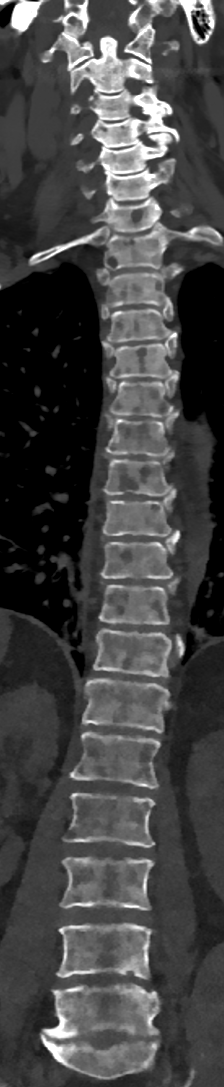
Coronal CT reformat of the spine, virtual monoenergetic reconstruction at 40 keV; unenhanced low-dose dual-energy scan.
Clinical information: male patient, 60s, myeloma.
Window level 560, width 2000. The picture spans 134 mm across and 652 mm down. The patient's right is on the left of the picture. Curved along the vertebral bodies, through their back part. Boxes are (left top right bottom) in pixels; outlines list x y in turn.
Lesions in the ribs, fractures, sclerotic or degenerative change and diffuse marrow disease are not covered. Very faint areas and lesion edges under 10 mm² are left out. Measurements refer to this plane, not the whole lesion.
Vertebrae in view: C1 to L5.
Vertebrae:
C1: (41 26 179 69); C2: (71 36 153 92); C3: (71 86 171 120); C4: (71 108 179 147); C5: (77 134 171 172); C6: (82 159 174 200); C7: (92 197 191 232); T1: (103 225 166 270); T2: (106 273 166 306); T3: (108 309 169 341); T4: (110 344 171 377); T5: (110 381 171 417); T6: (106 419 168 456); T7: (103 460 169 494); T8: (103 501 170 535); T9: (100 542 172 578); T10: (99 585 169 624); T11: (93 629 171 676); T12: (82 679 169 732); L1: (69 732 159 788); L2: (62 792 154 847); L3: (59 858 154 909); L4: (56 923 151 979); L5: (43 985 160 1038)
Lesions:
- Osteolytic lesion, 0.8 x 0.5 cm, at (89 94 98 106).
- Osteolytic lesion, 1.0 x 0.7 cm, at (131 209 143 222).
- Osteolytic lesion, 0.7 x 0.6 cm, at (108 257 117 267).
- Osteolytic lesion, 0.6 x 0.3 cm, at (124 239 133 244).
- Osteolytic lesion, 0.4 x 0.3 cm, at (121 289 126 295).
- Osteolytic lesion, 0.5 x 0.3 cm, at (133 286 140 290).
- Osteolytic lesion, 0.5 x 0.4 cm, at (155 282 161 288).
- Osteolytic lesion, 1.5 x 0.6 cm, at (136 348 146 372).
- Osteolytic lesion, 0.9 x 0.6 cm, at (148 387 158 398).
- Osteolytic lesion, 0.6 x 0.4 cm, at (160 403 166 411).
- Osteolytic lesion, 2.2 x 0.9 cm, at (117 423 150 438).
- Osteolytic lesion, 1.4 x 1.1 cm, at (119 472 138 490).
- Osteolytic lesion, 1.1 x 0.6 cm, at (139 465 149 481).
- Osteolytic lesion, 0.5 x 0.3 cm, at (152 505 159 509).
- Osteolytic lesion, 0.9 x 0.7 cm, at (120 549 131 563).
- Osteolytic lesion, 1.5 x 0.9 cm, seen as 2 separate areas, of which the first was measured, (104 593 124 614) and (123 594 128 601).
- Osteolytic lesion, 1.3 x 0.6 cm, at (151 601 164 620).
- Osteolytic lesion, 0.7 x 0.5 cm, at (122 659 130 667).
- Osteolytic lesion, 0.5 x 0.3 cm, at (79 766 84 773).
- Osteolytic lesion, 0.8 x 0.5 cm, at (88 748 98 755).
- Osteolytic lesion, 0.7 x 0.5 cm, at (97 767 107 776).
- Osteolytic lesion, 1.3 x 0.8 cm, at (139 745 154 761).
- Osteolytic lesion, 0.8 x 0.6 cm, at (64 828 76 837).
- Osteolytic lesion, 1.3 x 1.0 cm, at (76 803 93 823).
- Osteolytic lesion, 0.5 x 0.3 cm, at (73 896 81 901).
- Osteolytic lesion, 1.9 x 0.9 cm, at (103 866 118 897).
- Osteolytic lesion, 1.9 x 1.4 cm, at (96 937 119 966).
- Osteolytic lesion, 1.7 x 1.4 cm, at (93 994 120 1016).